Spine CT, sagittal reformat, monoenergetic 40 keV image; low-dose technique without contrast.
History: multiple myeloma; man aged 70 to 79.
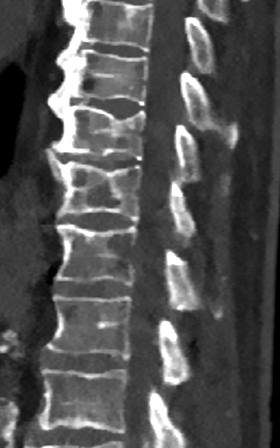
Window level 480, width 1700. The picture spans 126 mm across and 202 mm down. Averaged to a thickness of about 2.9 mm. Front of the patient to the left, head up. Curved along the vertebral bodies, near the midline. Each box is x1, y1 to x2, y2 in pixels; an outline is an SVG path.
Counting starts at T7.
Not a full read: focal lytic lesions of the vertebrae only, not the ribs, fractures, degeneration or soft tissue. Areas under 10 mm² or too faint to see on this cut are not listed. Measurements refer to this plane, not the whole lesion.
Vertebrae in view: T7 to L3.
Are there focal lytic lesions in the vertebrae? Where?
Osteolytic lesion, 0.7 x 0.5 cm, at x1=92 y1=2 x2=102 y2=16. 1.0 x 0.6 cm osteolytic lesion, at x1=83 y1=70 x2=95 y2=91. 1.3 x 0.7 cm osteolytic lesion, at x1=75 y1=113 x2=91 y2=137. 2.1 x 1.1 cm osteolytic lesion, in 2 parts (size of the first), outline M105 183L108 184L110 196L119 201L114 207L104 205L92 206L81 202L79 198H75L74 196V194L77 193L84 198L90 189Z and x1=72 y1=171 x2=86 y2=186. Osteolytic lesion, 1.0 x 0.6 cm, at x1=53 y1=379 x2=65 y2=399.
Total: five osteolytic lesions. The largest measures 2.1 x 1.1 cm.